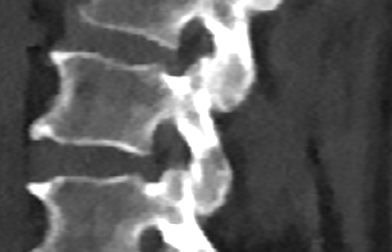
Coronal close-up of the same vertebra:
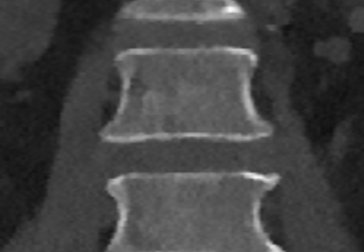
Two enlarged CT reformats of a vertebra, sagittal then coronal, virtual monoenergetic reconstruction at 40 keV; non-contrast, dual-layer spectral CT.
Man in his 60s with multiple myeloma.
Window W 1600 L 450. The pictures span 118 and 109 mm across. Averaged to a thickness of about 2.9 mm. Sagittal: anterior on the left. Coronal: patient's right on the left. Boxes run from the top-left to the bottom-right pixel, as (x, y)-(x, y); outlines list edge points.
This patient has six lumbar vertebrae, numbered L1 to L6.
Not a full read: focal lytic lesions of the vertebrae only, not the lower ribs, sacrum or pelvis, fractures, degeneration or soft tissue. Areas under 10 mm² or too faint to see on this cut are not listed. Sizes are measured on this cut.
The pictures show the lumbar spine.
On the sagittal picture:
[{"label": "focal lytic lesion", "size": "10 x 7 mm", "location": "outline (84, 79) (88, 79) (98, 88) (88, 110) (72, 99) (74, 87)"}]
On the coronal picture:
[{"label": "focal lytic lesion", "size": "10 x 6 mm", "location": "outline (137, 74) (141, 75) (142, 81) (149, 89) (142, 95) (140, 105) (131, 105) (130, 80)"}]
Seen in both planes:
Sagittal (72, 79)-(98, 110) matches coronal (130, 74)-(149, 105); AP 8 mm, transverse 6 mm, craniocaudal 9 mm.